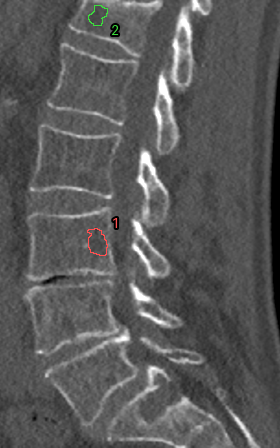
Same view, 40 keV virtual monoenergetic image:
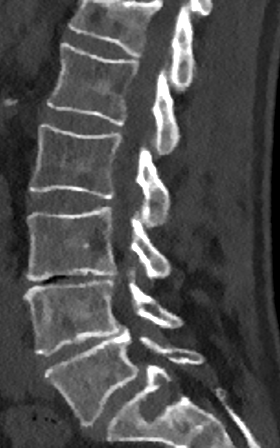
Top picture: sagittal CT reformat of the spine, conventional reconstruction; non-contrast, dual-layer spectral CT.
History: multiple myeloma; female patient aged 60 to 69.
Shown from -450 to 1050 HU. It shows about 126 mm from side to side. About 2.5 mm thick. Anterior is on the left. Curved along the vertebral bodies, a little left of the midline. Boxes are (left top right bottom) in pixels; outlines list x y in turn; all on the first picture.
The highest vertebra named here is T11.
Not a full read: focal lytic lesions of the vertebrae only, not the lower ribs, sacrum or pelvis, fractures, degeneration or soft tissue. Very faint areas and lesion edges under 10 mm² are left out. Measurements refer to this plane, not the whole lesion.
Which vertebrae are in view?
Vertebrae in view: T11 to L5.
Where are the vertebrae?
T11: (191 0 212 15); T12: (69 0 195 88); L1: (47 43 179 154); L2: (30 125 169 226); L3: (27 209 170 280); L4: (25 280 180 353); L5: (45 333 199 424)
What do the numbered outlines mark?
1. 13 mm lytic lesion, outline (95 229 100 231 100 234 105 241 106 246 104 254 91 251 89 246 89 238 92 233 88 231).
2. 9 mm lytic lesion, at (89 6 106 24).